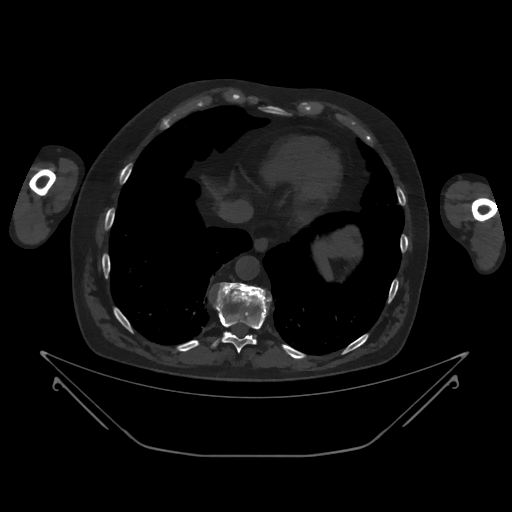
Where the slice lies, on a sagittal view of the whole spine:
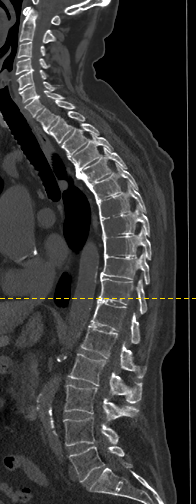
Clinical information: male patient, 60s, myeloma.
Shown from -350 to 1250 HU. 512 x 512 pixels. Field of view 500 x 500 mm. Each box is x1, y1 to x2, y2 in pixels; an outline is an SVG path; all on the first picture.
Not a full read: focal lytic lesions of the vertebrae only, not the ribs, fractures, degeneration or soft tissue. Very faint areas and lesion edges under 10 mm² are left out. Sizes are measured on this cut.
Top picture: axial CT slice of the trunk, virtual monoenergetic reconstruction at 40 keV; non-contrast, dual-layer spectral CT.
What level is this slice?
The slice passes through T11.
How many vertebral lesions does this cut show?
One lytic lesion.
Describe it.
38 mm lytic lesion, outline M230 292L231 301H248L242 304L246 308L250 304V301H254L256 305L258 304L260 308L259 311L256 312V315L253 317L249 315L248 316L249 312L247 310L244 312L243 308L241 315L239 309L238 312L234 314L233 312L229 313L225 318L222 312L224 305L222 301L226 295L225 303L227 304L229 302L230 299L228 298V295Z.